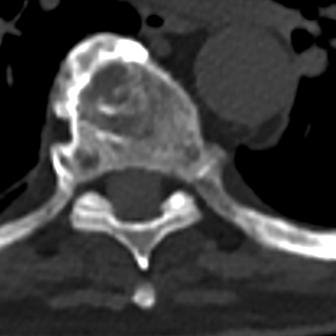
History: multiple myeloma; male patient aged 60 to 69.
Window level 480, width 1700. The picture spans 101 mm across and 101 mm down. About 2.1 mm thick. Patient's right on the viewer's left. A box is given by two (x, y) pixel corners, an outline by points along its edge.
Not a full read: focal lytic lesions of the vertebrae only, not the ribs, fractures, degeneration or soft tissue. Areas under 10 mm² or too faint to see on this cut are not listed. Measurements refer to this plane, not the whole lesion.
Transverse CT image centered on the spine, monoenergetic 40 keV image; low-dose technique without contrast.
The slice lies in the thoracic spine.
Levels in the slice: T7, T8 and T9.
Spine lesions on this image:
Focal osteolytic lesion, 7 mm, at (76, 151)-(98, 168). Focal osteolytic lesion, 21 mm, in 2 parts (size of the first), outline (115, 63) (124, 66) (127, 73) (112, 90) (116, 94) (126, 92) (127, 99) (113, 103) (100, 97) (98, 111) (107, 117) (123, 114) (133, 118) (130, 131) (116, 132) (83, 118) (83, 92) (92, 86) (94, 75) and (184, 150)-(198, 162).
In all, two focal osteolytic lesions on this image. The largest measures 21 mm.